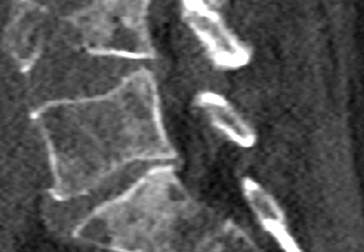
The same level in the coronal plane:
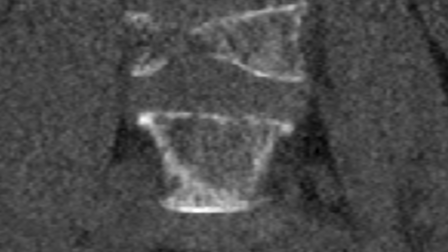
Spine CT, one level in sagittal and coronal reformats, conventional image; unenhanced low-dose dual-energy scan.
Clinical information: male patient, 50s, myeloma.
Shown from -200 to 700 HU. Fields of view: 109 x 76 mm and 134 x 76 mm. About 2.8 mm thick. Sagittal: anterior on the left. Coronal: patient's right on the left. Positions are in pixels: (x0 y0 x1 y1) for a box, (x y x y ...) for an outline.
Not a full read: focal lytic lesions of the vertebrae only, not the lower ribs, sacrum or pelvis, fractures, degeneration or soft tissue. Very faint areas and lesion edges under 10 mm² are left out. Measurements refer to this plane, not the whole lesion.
Lumbar spine.
Centered on L5. Also in view: L4.
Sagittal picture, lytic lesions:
2.2 x 1.4 cm lytic lesion, at (21 11 84 58).
1.2 x 0.8 cm lytic lesion, at (108 17 137 52).
1.2 x 0.7 cm lytic lesion, at (43 106 66 147).
1.0 x 0.4 cm lytic lesion, outline (127 93 136 95 149 108 148 118 138 117 128 107 131 98 124 97).
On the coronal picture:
2.0 x 1.3 cm lytic lesion, in 3 parts (size of the first), (153 21 216 67), (226 17 262 63) and (282 24 296 71).
1.2 x 0.8 cm lytic lesion, at (167 119 192 159).
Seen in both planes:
The lesion at (43 106 66 147) (sagittal) is the one at (167 119 192 159) (coronal): 7 mm front to back, 8 mm side to side, 12 mm tall.